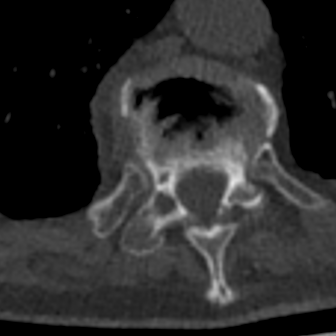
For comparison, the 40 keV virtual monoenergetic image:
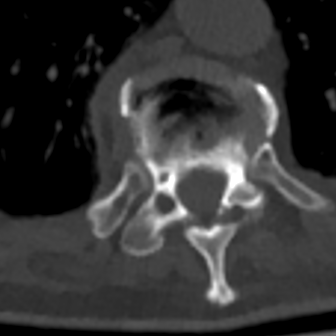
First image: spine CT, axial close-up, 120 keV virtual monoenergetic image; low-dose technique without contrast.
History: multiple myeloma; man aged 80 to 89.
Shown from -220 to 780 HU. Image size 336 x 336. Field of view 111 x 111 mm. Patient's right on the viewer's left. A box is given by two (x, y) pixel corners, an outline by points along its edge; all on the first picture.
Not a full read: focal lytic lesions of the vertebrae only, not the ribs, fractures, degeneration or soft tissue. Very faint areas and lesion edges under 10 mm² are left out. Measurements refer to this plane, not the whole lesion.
The slice lies in the thoracic spine.
The slice cuts parts of T10 and T11.
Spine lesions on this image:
5 mm osteolytic lesion, at (157, 197)-(171, 210).
In all, one osteolytic lesion on this image.